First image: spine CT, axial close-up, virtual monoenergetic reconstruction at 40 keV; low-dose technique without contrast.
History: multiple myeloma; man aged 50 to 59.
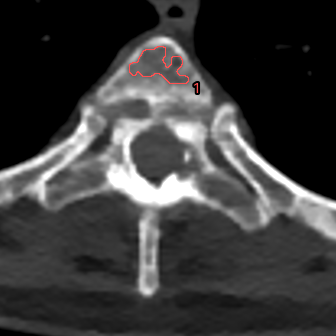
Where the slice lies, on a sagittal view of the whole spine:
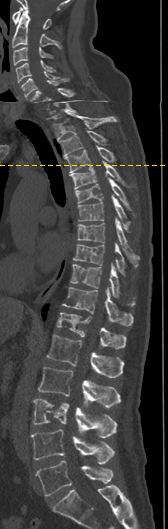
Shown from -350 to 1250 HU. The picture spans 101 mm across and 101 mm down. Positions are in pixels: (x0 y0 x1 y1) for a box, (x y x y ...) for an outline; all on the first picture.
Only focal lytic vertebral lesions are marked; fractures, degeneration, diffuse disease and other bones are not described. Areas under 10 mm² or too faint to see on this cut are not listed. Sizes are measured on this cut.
The slice cuts parts of T4 and T5.
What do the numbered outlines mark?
1. 1.8 x 1.0 cm focal osteolytic lesion, outline (158 47 164 48 161 60 166 68 172 64 173 57 180 58 181 63 175 71 179 76 187 78 185 82 170 82 159 72 143 75 138 70 134 74 130 71 130 65 137 63 144 51).